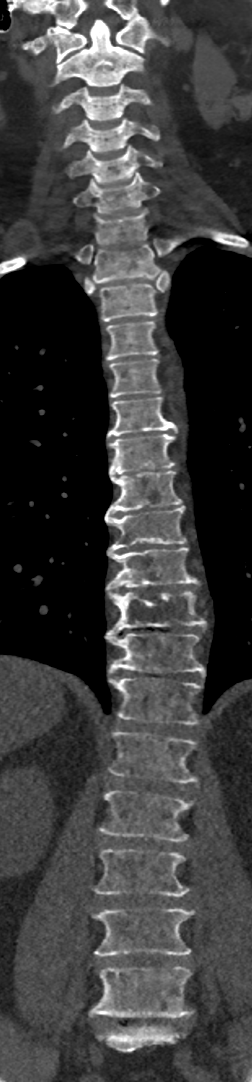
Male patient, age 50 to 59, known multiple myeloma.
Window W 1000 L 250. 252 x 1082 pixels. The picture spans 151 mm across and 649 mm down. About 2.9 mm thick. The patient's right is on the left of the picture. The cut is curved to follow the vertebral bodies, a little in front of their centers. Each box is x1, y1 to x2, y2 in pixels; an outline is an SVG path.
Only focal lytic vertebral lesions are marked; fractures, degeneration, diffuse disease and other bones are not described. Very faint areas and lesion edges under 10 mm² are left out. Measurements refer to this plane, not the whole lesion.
Coronal CT reformat of the spine, standard (polyenergetic) image; non-contrast, dual-layer spectral CT.
Levels shown: C1 to L5.
Vertebrae:
C1: x1=22 y1=15 x2=167 y2=62; C2: x1=54 y1=20 x2=144 y2=86; C3: x1=54 y1=85 x2=150 y2=120; C4: x1=64 y1=119 x2=159 y2=152; C5: x1=67 y1=146 x2=162 y2=183; C6: x1=72 y1=173 x2=159 y2=213; C7: x1=95 y1=209 x2=148 y2=244; T1: x1=93 y1=245 x2=159 y2=282; T2: x1=100 y1=284 x2=157 y2=321; T3: x1=106 y1=321 x2=157 y2=359; T4: x1=109 y1=359 x2=160 y2=396; T5: x1=108 y1=398 x2=177 y2=435; T6: x1=109 y1=435 x2=173 y2=474; T7: x1=108 y1=472 x2=181 y2=512; T8: x1=106 y1=507 x2=186 y2=549; T9: x1=108 y1=548 x2=198 y2=587; T10: x1=108 y1=591 x2=206 y2=634; T11: x1=108 y1=633 x2=204 y2=673; T12: x1=109 y1=679 x2=201 y2=724; L1: x1=108 y1=732 x2=196 y2=782; L2: x1=100 y1=791 x2=189 y2=841; L3: x1=95 y1=849 x2=188 y2=895; L4: x1=93 y1=909 x2=193 y2=955; L5: x1=90 y1=967 x2=193 y2=1017
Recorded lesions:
Osteolytic lesion, 0.7 x 0.4 cm, at x1=108 y1=166 x2=118 y2=173. Osteolytic lesion, 0.9 x 0.4 cm, at x1=100 y1=253 x2=106 y2=266. Osteolytic lesion, 0.5 x 0.3 cm, at x1=103 y1=291 x2=110 y2=296. Osteolytic lesion, 0.6 x 0.4 cm, at x1=121 y1=369 x2=128 y2=377. 0.6 x 0.5 cm osteolytic lesion, at x1=153 y1=443 x2=162 y2=451. Osteolytic lesion, 0.9 x 0.8 cm, seen as 2 separate areas, of which the first was measured, x1=147 y1=490 x2=160 y2=504 and x1=142 y1=476 x2=147 y2=486. Osteolytic lesion, 0.9 x 0.6 cm, at x1=119 y1=533 x2=133 y2=543. 0.6 x 0.4 cm osteolytic lesion, at x1=144 y1=558 x2=151 y2=566. 0.8 x 0.6 cm osteolytic lesion, at x1=147 y1=572 x2=159 y2=581. Osteolytic lesion, 3.8 x 1.6 cm, outline M175 595L186 599L187 616L184 620L172 619L171 621L144 622L135 619L132 623H129L131 613L129 605L134 599L140 604L152 608L156 604L153 599L149 598L158 597L167 602Z. 0.6 x 0.4 cm osteolytic lesion, at x1=139 y1=638 x2=146 y2=645. 0.6 x 0.4 cm osteolytic lesion, at x1=178 y1=638 x2=185 y2=645. Osteolytic lesion, 0.8 x 0.3 cm, at x1=142 y1=696 x2=147 y2=708. 0.8 x 0.4 cm osteolytic lesion, at x1=179 y1=686 x2=186 y2=697. 0.5 x 0.3 cm osteolytic lesion, at x1=168 y1=742 x2=173 y2=749. 0.5 x 0.3 cm osteolytic lesion, at x1=106 y1=814 x2=111 y2=821. Osteolytic lesion, 0.8 x 0.5 cm, at x1=161 y1=812 x2=172 y2=820. 1.6 x 1.0 cm osteolytic lesion, at x1=108 y1=853 x2=132 y2=873. Osteolytic lesion, 0.9 x 0.7 cm, at x1=118 y1=922 x2=129 y2=934. 0.5 x 0.3 cm osteolytic lesion, at x1=107 y1=972 x2=113 y2=977. 0.6 x 0.5 cm osteolytic lesion, at x1=171 y1=987 x2=180 y2=995.
In all, 21 osteolytic lesions on this image. The largest measures 3.8 x 1.6 cm.